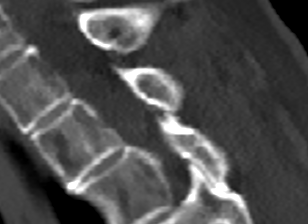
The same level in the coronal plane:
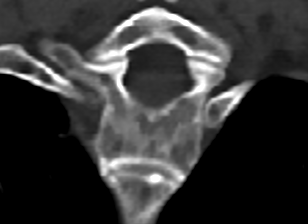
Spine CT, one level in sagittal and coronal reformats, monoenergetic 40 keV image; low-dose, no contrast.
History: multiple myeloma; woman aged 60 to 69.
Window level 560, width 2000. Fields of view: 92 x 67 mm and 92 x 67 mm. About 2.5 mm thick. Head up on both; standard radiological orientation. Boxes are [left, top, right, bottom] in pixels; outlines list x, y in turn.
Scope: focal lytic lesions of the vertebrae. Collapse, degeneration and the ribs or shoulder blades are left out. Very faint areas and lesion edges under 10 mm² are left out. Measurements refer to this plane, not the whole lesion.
The pictures show the cervical and thoracic spine.
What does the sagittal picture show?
- Osteolytic lesion, 14 x 5 mm, outline [57, 130, 63, 135, 66, 154, 77, 162, 77, 167, 67, 173, 59, 161, 59, 150, 47, 135].
- Osteolytic lesion, 16 x 5 mm, outline [78, 105, 82, 105, 85, 112, 96, 121, 102, 142, 101, 151, 95, 151, 95, 142, 84, 126, 76, 121, 73, 111].
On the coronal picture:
Osteolytic lesion, 18 x 9 mm, outline [182, 98, 187, 98, 194, 110, 189, 121, 183, 124, 179, 122, 166, 138, 160, 126, 154, 133, 140, 132, 139, 121, 143, 115, 149, 122, 154, 122, 157, 116, 167, 116, 172, 109, 178, 110, 180, 115, 184, 109, 177, 103].
Osteolytic lesion, 6 x 4 mm, at [139, 188, 152, 205].
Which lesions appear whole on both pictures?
The lesion at [73, 105, 102, 151] (sagittal) is the one at [139, 98, 194, 138] (coronal).